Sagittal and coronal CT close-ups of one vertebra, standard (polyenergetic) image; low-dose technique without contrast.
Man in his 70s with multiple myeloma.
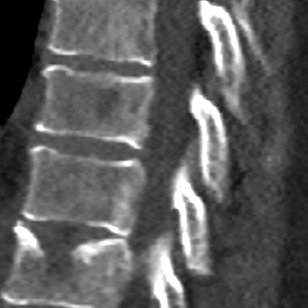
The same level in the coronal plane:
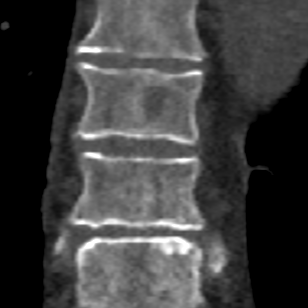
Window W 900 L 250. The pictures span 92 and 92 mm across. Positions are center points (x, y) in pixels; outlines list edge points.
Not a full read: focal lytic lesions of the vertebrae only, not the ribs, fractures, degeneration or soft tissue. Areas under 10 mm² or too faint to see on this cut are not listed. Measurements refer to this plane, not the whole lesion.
The pictures show the thoracic spine.
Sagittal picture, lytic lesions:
Lytic lesion, 10 x 5 mm, at center (109, 103).
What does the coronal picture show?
Lytic lesion, 10 x 6 mm, at center (155, 100).
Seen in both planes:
Sagittal center (109, 103) matches coronal center (155, 100); AP 7 mm, transverse 8 mm, craniocaudal 9 mm.